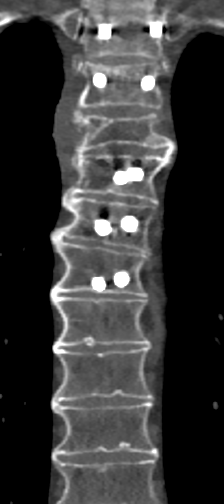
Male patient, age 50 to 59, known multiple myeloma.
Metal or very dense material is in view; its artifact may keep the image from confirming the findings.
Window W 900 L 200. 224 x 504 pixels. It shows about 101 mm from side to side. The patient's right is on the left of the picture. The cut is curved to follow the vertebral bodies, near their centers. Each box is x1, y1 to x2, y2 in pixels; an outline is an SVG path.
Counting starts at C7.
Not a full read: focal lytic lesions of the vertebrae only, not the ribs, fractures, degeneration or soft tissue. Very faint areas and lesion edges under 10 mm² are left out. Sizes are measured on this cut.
Coronal CT reformat of the spine, 80 keV virtual monoenergetic image; non-contrast, dual-layer spectral CT.
Vertebrae in view: C7 to T10.
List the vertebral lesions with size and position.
- Focal osteolytic lesion, 20 x 9 mm, at x1=106 y1=120 x2=148 y2=140.
- Focal osteolytic lesion, 8 x 2 mm, at x1=76 y1=326 x2=92 y2=331.
- Focal osteolytic lesion, 6 x 4 mm, at x1=121 y1=366 x2=134 y2=374.
- Focal osteolytic lesion, partly visible, seen as 2 separate areas, x1=77 y1=489 x2=89 y2=503 and x1=72 y1=469 x2=82 y2=486.